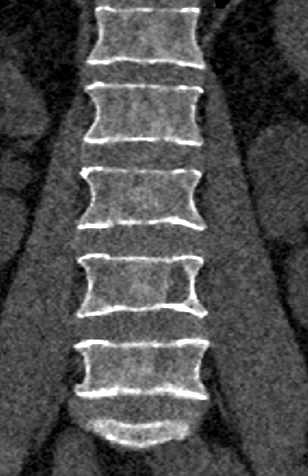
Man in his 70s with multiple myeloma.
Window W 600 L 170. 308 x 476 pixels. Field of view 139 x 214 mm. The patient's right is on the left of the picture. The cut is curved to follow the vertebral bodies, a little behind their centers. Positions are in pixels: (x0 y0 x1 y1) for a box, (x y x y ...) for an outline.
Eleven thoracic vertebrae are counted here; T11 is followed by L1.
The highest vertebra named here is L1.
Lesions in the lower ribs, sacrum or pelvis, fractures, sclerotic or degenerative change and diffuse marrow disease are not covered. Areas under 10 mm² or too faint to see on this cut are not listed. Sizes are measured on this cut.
Coronal reconstruction of a spine CT, standard (polyenergetic) image; unenhanced low-dose dual-energy scan.
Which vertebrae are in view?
Vertebrae in view: L1 to L5.
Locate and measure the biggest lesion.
Focal lytic lesion, 18 x 10 mm, at (166 264 187 301).
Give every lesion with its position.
- Focal lytic lesion, 18 x 10 mm, at (166 264 187 301).
- Focal lytic lesion, 9 x 5 mm, at (154 351 167 369).